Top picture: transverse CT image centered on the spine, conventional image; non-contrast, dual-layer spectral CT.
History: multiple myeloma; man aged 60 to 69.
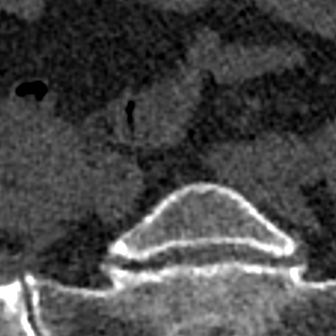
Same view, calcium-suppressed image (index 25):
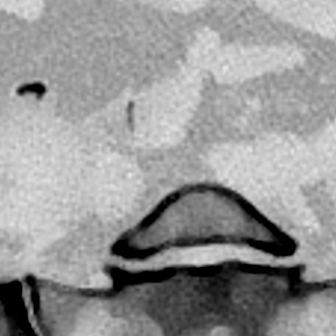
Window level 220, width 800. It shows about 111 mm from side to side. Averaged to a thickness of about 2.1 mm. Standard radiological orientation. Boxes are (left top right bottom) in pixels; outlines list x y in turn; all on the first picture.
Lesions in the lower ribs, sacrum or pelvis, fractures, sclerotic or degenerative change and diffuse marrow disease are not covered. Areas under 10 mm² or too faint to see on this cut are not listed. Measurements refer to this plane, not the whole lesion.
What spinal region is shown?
Region: lumbar spine.
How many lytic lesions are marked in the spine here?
No lytic lesion was outlined on this cut.